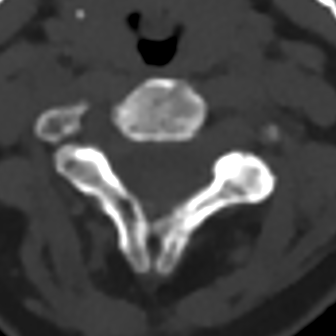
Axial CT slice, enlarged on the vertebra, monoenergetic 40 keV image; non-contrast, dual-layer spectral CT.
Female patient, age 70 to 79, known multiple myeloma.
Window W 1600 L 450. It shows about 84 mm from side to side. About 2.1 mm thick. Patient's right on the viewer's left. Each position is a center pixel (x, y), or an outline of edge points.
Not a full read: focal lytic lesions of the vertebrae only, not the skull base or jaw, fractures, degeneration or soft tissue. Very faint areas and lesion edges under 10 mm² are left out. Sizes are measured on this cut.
Levels in the slice: C2 and C3.
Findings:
No lytic lesion is recorded on this cut.